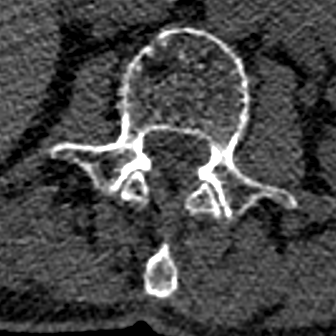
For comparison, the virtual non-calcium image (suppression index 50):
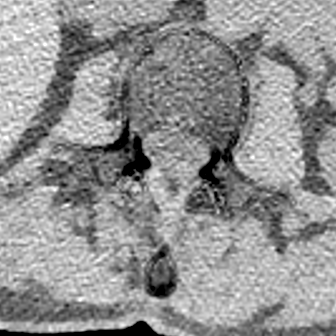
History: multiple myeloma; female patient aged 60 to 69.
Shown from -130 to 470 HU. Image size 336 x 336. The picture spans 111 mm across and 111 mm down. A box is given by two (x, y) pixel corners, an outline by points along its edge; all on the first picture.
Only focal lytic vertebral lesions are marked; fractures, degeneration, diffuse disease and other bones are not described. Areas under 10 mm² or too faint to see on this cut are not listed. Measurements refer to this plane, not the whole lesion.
Top picture: transverse CT image centered on the spine, conventional image; low-dose, no contrast.
The slice lies in the lumbar spine.
The slice cuts parts of L1 and L2.
Vertebra: (49, 28)-(296, 218).
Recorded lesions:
Lytic lesion, 13 by 10 mm, outline (167, 46) (171, 47) (174, 55) (181, 62) (181, 68) (155, 82) (153, 78) (144, 74) (144, 57) (154, 56) (159, 49); about -40 HU inside.
Lytic lesion, 8 by 4 mm, at (200, 44)-(221, 66).